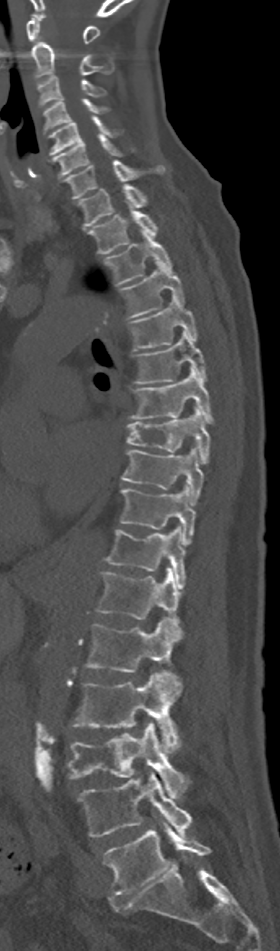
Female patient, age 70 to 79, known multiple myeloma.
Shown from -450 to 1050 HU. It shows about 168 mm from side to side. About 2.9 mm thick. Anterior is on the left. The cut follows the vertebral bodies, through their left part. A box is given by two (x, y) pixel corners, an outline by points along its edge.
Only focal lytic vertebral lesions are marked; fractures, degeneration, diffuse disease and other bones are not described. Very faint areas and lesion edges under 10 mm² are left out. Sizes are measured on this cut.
Sagittal reconstruction of a spine CT, standard (polyenergetic) image; unenhanced low-dose dual-energy scan.
Levels shown: C1 to L5.
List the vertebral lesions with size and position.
7 x 3 mm lytic lesion, at (59, 129)-(66, 139). Lytic lesion, 5 x 3 mm, at (120, 264)-(124, 271). Lytic lesion, 10 x 7 mm, at (130, 248)-(141, 263). Lytic lesion, 6 x 3 mm, at (175, 350)-(180, 359). 7 x 4 mm lytic lesion, at (152, 392)-(159, 403). Lytic lesion, 18 x 10 mm, at (138, 428)-(165, 444). 6 x 5 mm lytic lesion, at (141, 461)-(149, 468). 5 x 3 mm lytic lesion, at (131, 503)-(136, 509). Lytic lesion, 5 x 3 mm, at (154, 520)-(161, 525). 16 x 12 mm lytic lesion, at (118, 536)-(143, 557). Lytic lesion, 10 x 6 mm, at (126, 585)-(140, 597). Lytic lesion, 25 x 13 mm, in 3 parts (size of the first), (74, 747)-(114, 768), (131, 744)-(137, 752) and (87, 742)-(103, 744). Lytic lesion, 11 x 10 mm, at (91, 793)-(107, 809).
In all, 13 lytic lesions on this image. Largest: 25 x 13 mm.